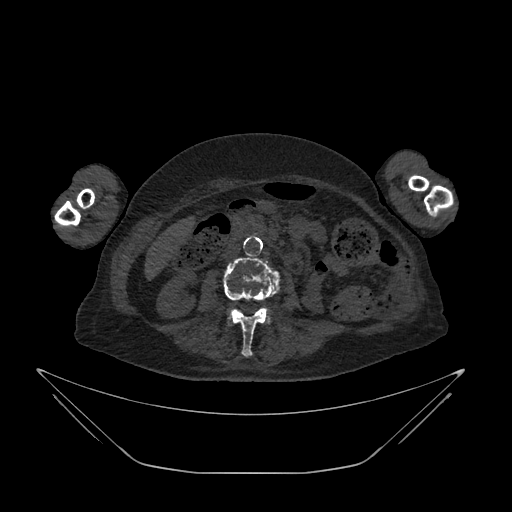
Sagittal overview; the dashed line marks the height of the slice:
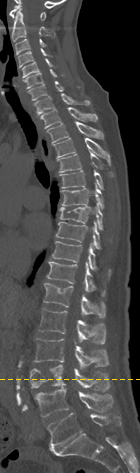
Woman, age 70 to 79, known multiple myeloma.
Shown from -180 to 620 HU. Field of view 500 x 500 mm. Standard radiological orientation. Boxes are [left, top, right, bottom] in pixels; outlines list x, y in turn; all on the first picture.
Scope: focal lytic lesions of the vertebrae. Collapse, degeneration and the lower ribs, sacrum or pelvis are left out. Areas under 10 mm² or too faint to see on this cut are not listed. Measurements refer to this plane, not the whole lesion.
Top picture: CT, axial slice, full field of view, standard (polyenergetic) image; unenhanced low-dose dual-energy scan.
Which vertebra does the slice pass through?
The slice passes through L3.
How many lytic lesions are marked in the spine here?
Two osteolytic lesions.
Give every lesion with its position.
- 4.1 x 3.4 cm osteolytic lesion, outline [248, 260, 254, 263, 255, 262, 254, 265, 256, 267, 259, 265, 263, 266, 263, 269, 258, 273, 255, 272, 253, 274, 251, 271, 249, 274, 250, 277, 243, 273, 239, 278, 240, 281, 242, 278, 247, 284, 248, 282, 254, 281, 262, 283, 263, 287, 261, 287, 254, 295, 251, 292, 251, 288, 248, 289, 247, 292, 242, 286, 241, 292, 239, 293, 232, 291, 226, 281, 234, 277, 232, 272, 239, 262, 241, 261, 245, 267].
- 1.3 x 0.6 cm osteolytic lesion, at [245, 332, 250, 344].